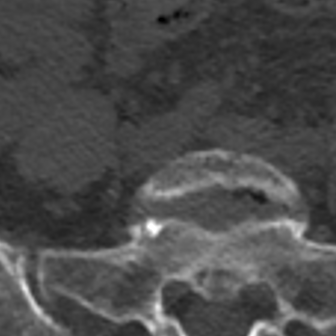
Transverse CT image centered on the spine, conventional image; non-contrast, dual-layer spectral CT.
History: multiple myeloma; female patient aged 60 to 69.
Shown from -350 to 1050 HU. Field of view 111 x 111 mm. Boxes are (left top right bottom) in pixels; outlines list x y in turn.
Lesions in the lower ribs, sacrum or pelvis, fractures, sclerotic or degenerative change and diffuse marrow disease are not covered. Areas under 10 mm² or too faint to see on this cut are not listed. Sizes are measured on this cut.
Lumbar spine.
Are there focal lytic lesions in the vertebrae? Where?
No lytic lesion is recorded on this cut.